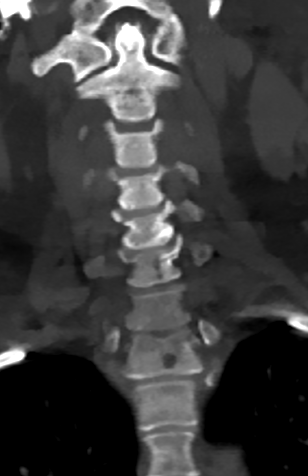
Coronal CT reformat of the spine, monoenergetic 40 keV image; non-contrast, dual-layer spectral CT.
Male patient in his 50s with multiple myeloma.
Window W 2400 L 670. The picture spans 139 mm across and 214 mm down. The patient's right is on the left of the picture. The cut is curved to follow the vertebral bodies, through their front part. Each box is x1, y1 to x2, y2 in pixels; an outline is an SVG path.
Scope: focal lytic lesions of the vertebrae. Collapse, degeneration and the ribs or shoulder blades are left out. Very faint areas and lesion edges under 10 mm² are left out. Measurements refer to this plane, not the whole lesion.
The image shows C1 to T3.
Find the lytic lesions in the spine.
| Label | Size on this cut | Position |
|---|---|---|
| osteolytic lesion | 5 mm | x1=153 y1=259 x2=159 y2=269 |
| osteolytic lesion | 7 mm | x1=162 y1=354 x2=175 y2=367 |
| osteolytic lesion | 6 mm | x1=163 y1=459 x2=172 y2=470 |